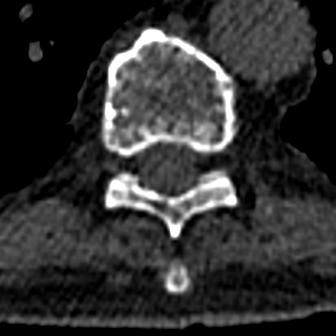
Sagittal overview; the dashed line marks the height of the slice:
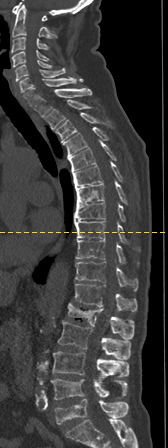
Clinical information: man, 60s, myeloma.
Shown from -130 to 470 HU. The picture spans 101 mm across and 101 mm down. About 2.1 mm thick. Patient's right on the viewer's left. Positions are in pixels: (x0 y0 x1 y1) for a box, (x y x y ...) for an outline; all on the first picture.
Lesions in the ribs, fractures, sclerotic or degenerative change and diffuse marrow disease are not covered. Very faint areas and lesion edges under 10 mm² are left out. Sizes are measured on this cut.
Top picture: axial CT of the spine, zoomed in, conventional image; non-contrast, dual-layer spectral CT.
The slice cuts parts of T8 and T9.
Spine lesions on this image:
| Finding | Size | Location |
|---|---|---|
| lytic lesion | 2.9 x 2.0 cm | outline (153 44 162 59 175 48 176 57 184 63 199 61 211 73 212 93 220 101 205 108 203 98 198 98 194 121 185 121 182 113 179 116 176 113 155 114 151 99 161 79 155 77 152 64 147 71 142 66 132 67 132 62 140 62) |